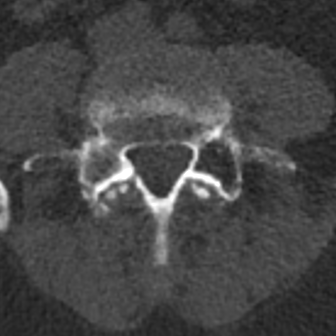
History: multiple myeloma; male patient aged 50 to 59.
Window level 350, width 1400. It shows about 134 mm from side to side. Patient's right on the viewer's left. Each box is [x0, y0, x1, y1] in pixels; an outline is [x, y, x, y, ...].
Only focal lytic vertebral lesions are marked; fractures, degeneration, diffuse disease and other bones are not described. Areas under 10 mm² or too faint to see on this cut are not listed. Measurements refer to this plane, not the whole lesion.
Transverse CT image centered on the spine, conventional image; non-contrast, dual-layer spectral CT.
Region: lumbar spine.
The vertebra's cross-section is at [24, 93, 294, 216].
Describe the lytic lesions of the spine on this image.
- 19 x 13 mm osteolytic lesion, at [198, 142, 233, 185].